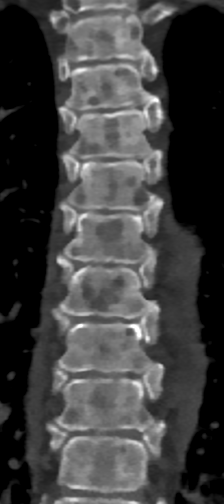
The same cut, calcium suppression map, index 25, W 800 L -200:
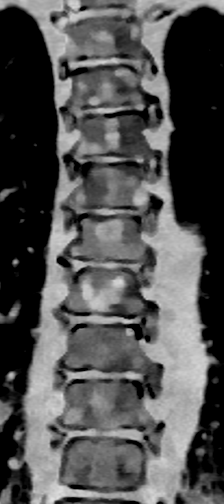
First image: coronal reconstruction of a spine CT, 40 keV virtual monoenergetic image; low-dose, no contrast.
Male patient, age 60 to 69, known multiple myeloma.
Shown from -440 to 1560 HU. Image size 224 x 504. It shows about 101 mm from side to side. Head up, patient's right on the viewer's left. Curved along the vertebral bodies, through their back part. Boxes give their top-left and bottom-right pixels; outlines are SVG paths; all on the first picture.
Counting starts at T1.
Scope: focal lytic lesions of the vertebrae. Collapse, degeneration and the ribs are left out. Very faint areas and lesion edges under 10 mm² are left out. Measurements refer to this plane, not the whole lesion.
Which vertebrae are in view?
Levels shown: T1 to T11.
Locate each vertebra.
T1: x1=62 y1=0 x2=136 y2=12; T2: x1=65 y1=15 x2=145 y2=60; T3: x1=68 y1=64 x2=147 y2=109; T4: x1=71 y1=110 x2=149 y2=157; T5: x1=68 y1=161 x2=150 y2=210; T6: x1=64 y1=214 x2=149 y2=262; T7: x1=60 y1=268 x2=147 y2=317; T8: x1=59 y1=324 x2=149 y2=371; T9: x1=57 y1=379 x2=153 y2=430; T10: x1=59 y1=436 x2=147 y2=492; T11: x1=55 y1=498 x2=140 y2=503
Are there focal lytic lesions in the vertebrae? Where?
Osteolytic lesion, partly visible, at x1=68 y1=0 x2=80 y2=9.
Osteolytic lesion, 8 mm, at x1=96 y1=31 x2=112 y2=41.
Osteolytic lesion, 6 mm, at x1=131 y1=27 x2=138 y2=37.
Osteolytic lesion, 5 mm, at x1=89 y1=97 x2=99 y2=104.
Osteolytic lesion, 7 mm, at x1=115 y1=68 x2=129 y2=75.
Osteolytic lesion, 10 mm, at x1=77 y1=142 x2=99 y2=153.
Osteolytic lesion, 15 mm, at x1=105 y1=120 x2=118 y2=151.
Osteolytic lesion, 5 mm, at x1=76 y1=192 x2=84 y2=202.
Osteolytic lesion, 5 mm, at x1=124 y1=178 x2=134 y2=186.
Osteolytic lesion, 7 mm, at x1=133 y1=189 x2=147 y2=204.
Osteolytic lesion, 13 mm, at x1=96 y1=220 x2=123 y2=240.
Osteolytic lesion, 17 mm, outline M85 280L88 281V286L92 288L94 296H101L108 303L105 311H99L90 307L89 302L83 297V282Z.
Osteolytic lesion, 6 mm, at x1=112 y1=276 x2=123 y2=286.